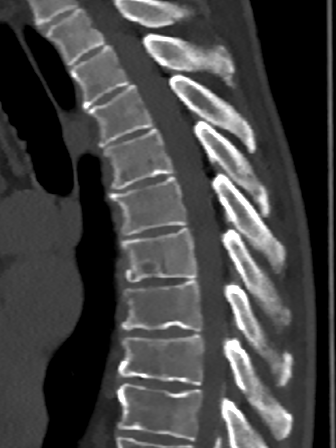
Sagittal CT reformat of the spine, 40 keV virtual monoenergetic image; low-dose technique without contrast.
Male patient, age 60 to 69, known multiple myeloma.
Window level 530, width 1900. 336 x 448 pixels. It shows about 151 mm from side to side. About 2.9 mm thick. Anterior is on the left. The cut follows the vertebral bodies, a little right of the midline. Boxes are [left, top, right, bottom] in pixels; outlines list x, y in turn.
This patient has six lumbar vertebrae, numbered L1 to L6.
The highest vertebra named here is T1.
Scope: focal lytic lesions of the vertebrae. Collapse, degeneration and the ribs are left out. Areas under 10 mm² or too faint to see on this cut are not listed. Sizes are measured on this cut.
Vertebrae in view: T1 to T11.
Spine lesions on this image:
[{"label": "focal lytic lesion", "size": "6 x 4 mm", "location": "seen as 2 separate areas, of which the first was measured, [141, 263, 154, 272] and [160, 259, 166, 272]"}]